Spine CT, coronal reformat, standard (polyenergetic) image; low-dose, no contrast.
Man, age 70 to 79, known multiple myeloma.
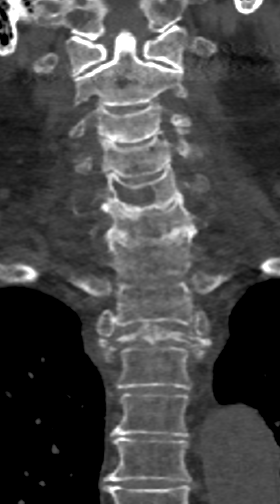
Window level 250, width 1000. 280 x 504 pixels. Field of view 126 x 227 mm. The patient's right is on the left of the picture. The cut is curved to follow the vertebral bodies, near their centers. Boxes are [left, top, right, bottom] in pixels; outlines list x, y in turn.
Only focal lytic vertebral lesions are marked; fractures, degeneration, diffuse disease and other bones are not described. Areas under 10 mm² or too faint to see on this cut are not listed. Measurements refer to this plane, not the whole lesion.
Vertebrae in view: C1 to T6.
Levels:
C1: [34, 25, 215, 75]
C2: [73, 34, 187, 106]
C3: [69, 103, 190, 142]
C4: [75, 133, 200, 177]
C5: [106, 164, 208, 209]
C6: [101, 193, 197, 242]
C7: [106, 227, 196, 278]
T1: [116, 282, 193, 324]
T2: [116, 322, 203, 342]
T3: [116, 347, 191, 388]
T4: [112, 394, 188, 435]
T5: [107, 439, 189, 480]
T6: [108, 487, 188, 503]
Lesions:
| Finding | Size | Location |
|---|---|---|
| lytic lesion | 7 x 5 mm | [115, 77, 130, 88] |
| lytic lesion | 20 x 8 mm | outline [114, 182, 117, 182, 137, 198, 142, 197, 140, 193, 143, 189, 151, 190, 154, 194, 154, 199, 150, 202, 140, 203, 121, 200, 114, 187] |